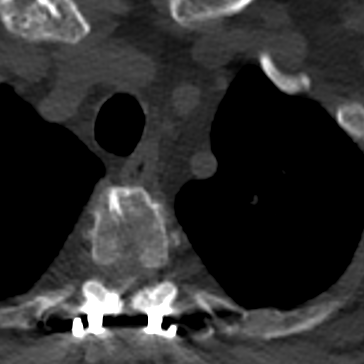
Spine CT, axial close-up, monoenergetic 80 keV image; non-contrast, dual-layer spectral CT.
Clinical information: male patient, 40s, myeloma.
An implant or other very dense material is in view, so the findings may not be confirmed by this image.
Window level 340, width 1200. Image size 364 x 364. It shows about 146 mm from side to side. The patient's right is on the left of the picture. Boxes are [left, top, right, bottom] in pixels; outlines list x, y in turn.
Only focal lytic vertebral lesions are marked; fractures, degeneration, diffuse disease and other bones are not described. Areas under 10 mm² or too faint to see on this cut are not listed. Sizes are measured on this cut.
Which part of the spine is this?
The slice lies in the thoracic spine.
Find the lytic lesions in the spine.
No focal lytic lesion is marked on this image.